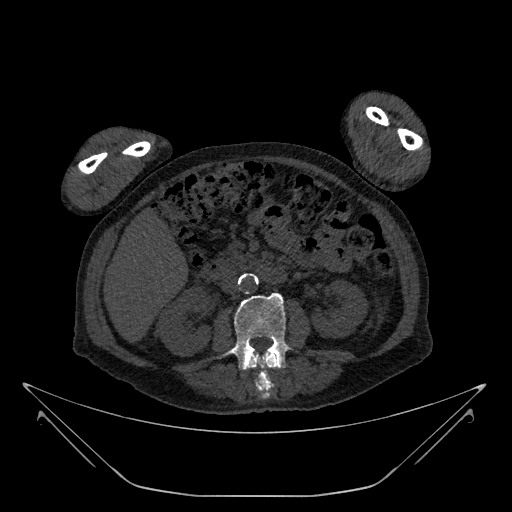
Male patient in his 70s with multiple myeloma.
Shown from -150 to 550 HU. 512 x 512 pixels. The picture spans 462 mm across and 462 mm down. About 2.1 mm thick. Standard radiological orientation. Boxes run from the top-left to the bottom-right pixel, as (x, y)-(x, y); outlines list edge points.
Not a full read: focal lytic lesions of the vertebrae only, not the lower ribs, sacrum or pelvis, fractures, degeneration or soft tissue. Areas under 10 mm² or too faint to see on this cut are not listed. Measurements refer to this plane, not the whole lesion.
CT, axial slice, full field of view, conventional reconstruction; low-dose, no contrast.
Region: lumbar spine.
Vertebra: (220, 293)-(288, 368).
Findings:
No focal lytic lesion is marked on this image.